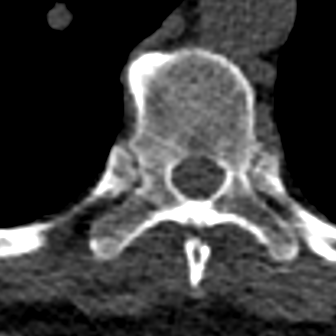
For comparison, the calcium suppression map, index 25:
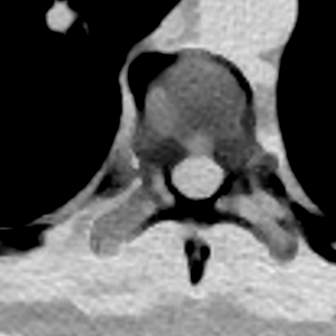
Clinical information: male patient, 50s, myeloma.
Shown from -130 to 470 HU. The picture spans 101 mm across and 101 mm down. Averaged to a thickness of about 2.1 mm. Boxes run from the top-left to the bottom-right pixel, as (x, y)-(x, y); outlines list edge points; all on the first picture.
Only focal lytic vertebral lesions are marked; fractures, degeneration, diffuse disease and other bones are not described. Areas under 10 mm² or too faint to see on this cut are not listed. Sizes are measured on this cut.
Top picture: spine CT, axial close-up, conventional reconstruction; unenhanced low-dose dual-energy scan.
The slice lies in the thoracic spine.
The slice cuts parts of T8 and T9.
Vertebra: (90, 48)-(297, 259).
Lesions:
Osteolytic lesion, 1.4 x 0.7 cm, outline (156, 88) (169, 107) (164, 111) (163, 120) (158, 118) (157, 133) (155, 124) (149, 121) (147, 103); attenuation near 80 HU.
Summary: one osteolytic lesion.